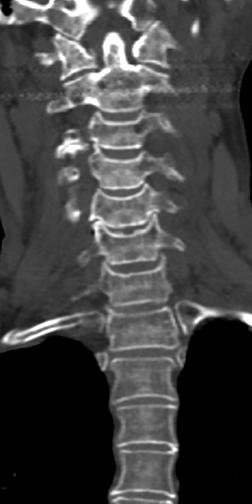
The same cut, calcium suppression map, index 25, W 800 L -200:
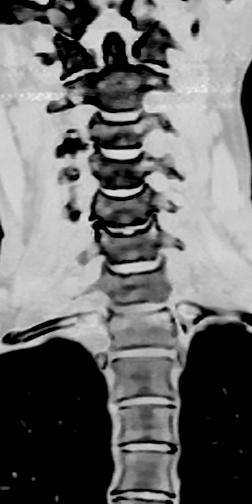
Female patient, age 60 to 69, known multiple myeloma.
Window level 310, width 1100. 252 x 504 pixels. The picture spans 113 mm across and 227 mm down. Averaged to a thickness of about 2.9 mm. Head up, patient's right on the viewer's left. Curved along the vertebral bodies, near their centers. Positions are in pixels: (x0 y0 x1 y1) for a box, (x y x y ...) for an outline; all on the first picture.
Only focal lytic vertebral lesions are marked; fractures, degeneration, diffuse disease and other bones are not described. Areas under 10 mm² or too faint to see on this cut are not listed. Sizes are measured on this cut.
Top picture: coronal reconstruction of a spine CT, conventional reconstruction; unenhanced low-dose dual-energy scan.
Levels shown: C1 to T5.
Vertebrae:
C1: (35 21 174 79); C2: (47 33 173 112); C3: (56 111 172 155); C4: (58 146 183 189); C5: (65 184 176 226); C6: (78 218 185 265); C7: (84 259 172 306); T1: (106 307 179 351); T2: (110 357 176 402); T3: (117 404 176 446); T4: (112 450 174 496); T5: (112 497 172 503)
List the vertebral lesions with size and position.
| Finding | Size | Location |
|---|---|---|
| focal lytic lesion | 4 mm | (126 81 135 87) |
| focal lytic lesion | 7 mm | (134 121 146 133) |
| focal lytic lesion | 6 mm | (138 161 150 169) |
| focal lytic lesion | 6 mm | (147 226 157 238) |
| focal lytic lesion | 9 mm | (149 313 168 323) |
| focal lytic lesion | 9 mm | (159 472 168 490) |